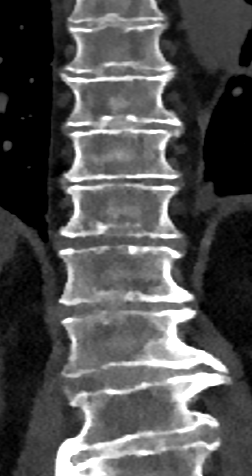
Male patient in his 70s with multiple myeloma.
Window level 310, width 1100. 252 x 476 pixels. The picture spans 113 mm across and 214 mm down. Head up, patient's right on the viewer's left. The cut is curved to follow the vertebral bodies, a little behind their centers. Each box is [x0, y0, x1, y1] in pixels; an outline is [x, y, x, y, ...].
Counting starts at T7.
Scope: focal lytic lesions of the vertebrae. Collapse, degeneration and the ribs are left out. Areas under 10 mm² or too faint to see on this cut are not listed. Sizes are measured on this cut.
Coronal reconstruction of a spine CT, monoenergetic 40 keV image; low-dose technique without contrast.
Levels shown: T7 to L3.
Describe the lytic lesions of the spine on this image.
- 12 x 5 mm focal osteolytic lesion, at [129, 33, 140, 57].